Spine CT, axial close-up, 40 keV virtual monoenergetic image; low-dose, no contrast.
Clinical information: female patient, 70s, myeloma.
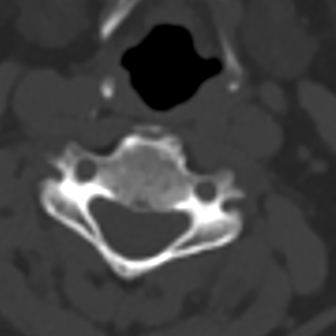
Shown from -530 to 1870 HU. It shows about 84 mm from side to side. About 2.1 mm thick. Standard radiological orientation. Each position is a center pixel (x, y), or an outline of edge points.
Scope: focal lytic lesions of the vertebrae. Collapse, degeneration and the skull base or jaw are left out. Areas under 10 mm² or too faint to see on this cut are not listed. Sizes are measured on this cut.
Cervical spine.
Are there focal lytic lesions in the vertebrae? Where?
No lytic lesion is recorded on this cut.